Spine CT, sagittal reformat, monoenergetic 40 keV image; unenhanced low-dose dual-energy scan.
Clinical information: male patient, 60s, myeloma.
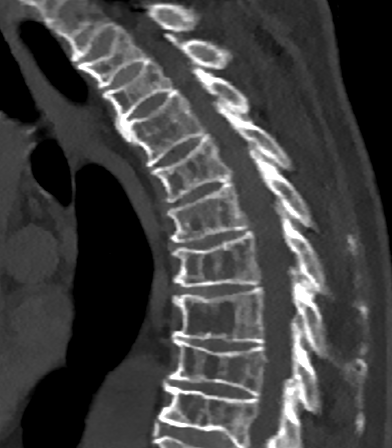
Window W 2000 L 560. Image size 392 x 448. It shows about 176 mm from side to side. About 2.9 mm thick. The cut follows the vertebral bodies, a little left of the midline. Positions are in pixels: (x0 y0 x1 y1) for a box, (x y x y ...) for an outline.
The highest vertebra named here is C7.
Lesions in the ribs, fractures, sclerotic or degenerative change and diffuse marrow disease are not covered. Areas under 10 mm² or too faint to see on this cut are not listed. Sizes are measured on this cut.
Vertebrae in view: C7 to T11.
Levels:
C7: (22 0 66 23)
T1: (52 0 110 59)
T2: (79 4 195 87)
T3: (104 36 225 128)
T4: (120 70 249 164)
T5: (153 106 290 200)
T6: (168 150 312 240)
T7: (174 214 366 315)
T8: (172 269 364 370)
T9: (170 324 362 424)
T10: (155 386 301 447)
T11: (155 437 275 447)
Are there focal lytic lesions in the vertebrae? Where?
Osteolytic lesion, 6 x 4 mm, at (97 64 110 72).
Osteolytic lesion, 6 x 4 mm, at (113 54 121 64).
Osteolytic lesion, 10 x 7 mm, at (114 92 134 108).
Osteolytic lesion, 5 x 4 mm, at (148 73 158 81).
Osteolytic lesion, 18 x 13 mm, outline (161 116 167 117 173 123 175 126 175 133 166 137 164 142 159 146 147 141 142 141 137 136 135 127 137 125 144 126 147 122 153 123 155 118).
Osteolytic lesion, 11 x 9 mm, seen as 2 separate areas, of which the first was measured, (187 155 206 177) and (168 173 182 194).
Osteolytic lesion, 8 x 5 mm, at (189 218 201 233).
Osteolytic lesion, 6 x 3 mm, at (220 211 229 223).
Osteolytic lesion, 13 x 7 mm, seen as 3 separate areas, of which the first was measured, (222 251 236 278), (202 254 214 279) and (187 255 197 274).
Osteolytic lesion, 24 x 15 mm, at (187 302 234 334).
Osteolytic lesion, 11 x 8 mm, seen as 3 separate areas, of which the first was measured, (226 358 245 381), (202 355 219 378) and (185 349 195 373).
Osteolytic lesion, 13 x 10 mm, seen as 3 separate areas, of which the first was measured, (181 395 204 422), (209 401 220 409) and (224 406 232 414).